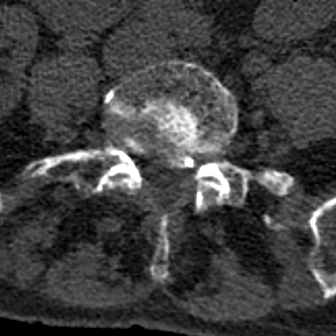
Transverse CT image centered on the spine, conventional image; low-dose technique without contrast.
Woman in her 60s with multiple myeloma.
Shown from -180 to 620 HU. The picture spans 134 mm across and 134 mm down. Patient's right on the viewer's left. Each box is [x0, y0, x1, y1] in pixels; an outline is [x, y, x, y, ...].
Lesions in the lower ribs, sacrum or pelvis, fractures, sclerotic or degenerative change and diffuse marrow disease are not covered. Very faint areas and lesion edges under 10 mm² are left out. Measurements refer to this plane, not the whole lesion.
Region: lumbar spine.
The slice cuts parts of L4 and L5.
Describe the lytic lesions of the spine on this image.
No lytic lesion is recorded on this cut.